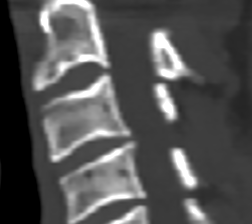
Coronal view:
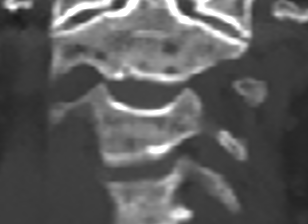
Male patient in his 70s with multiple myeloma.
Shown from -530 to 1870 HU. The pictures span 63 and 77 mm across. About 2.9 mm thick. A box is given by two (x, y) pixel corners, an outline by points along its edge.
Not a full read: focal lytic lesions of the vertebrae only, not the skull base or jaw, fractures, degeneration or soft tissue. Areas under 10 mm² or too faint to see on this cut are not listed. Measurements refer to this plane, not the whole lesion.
Two enlarged CT reformats of a vertebra, sagittal then coronal, monoenergetic 40 keV image; non-contrast, dual-layer spectral CT.
Cervical spine.
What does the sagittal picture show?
No focal lytic lesion is marked on this image.
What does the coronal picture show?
No focal lytic lesion is marked on this image.